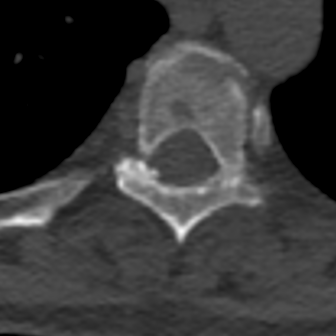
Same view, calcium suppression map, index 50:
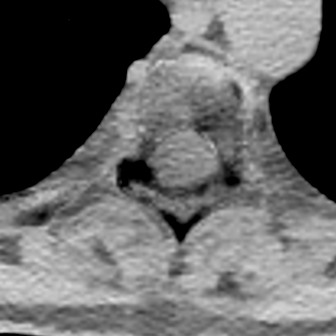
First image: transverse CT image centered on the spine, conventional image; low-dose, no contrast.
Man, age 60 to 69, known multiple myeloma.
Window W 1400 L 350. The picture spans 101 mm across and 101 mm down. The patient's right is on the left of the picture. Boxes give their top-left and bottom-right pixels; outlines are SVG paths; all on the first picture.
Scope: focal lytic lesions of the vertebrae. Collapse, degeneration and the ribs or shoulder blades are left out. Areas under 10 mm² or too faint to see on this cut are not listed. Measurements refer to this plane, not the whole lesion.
The slice lies in the thoracic spine.
Level: T4.
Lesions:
7 mm lytic lesion, at x1=172 y1=99 x2=192 y2=118.
Summary: one lytic lesion.